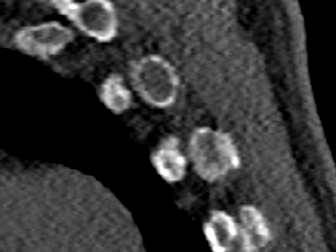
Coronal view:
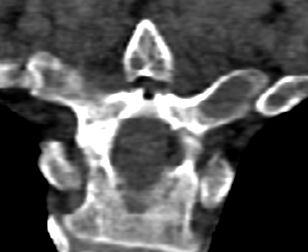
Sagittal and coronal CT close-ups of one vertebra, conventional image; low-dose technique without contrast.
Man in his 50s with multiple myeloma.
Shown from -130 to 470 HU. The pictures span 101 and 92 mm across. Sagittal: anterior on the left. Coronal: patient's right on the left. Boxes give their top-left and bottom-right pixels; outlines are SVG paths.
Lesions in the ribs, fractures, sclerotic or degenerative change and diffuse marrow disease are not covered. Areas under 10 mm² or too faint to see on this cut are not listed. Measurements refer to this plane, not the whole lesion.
The pictures show the thoracic spine.
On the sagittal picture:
8 mm focal osteolytic lesion, at x1=83 y1=3 x2=101 y2=27.
12 mm focal osteolytic lesion, at x1=141 y1=61 x2=171 y2=99; about 20 HU inside.
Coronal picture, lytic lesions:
- 17 mm focal osteolytic lesion, at x1=201 y1=76 x2=249 y2=117; about 30 HU inside.
- 7 mm focal osteolytic lesion, at x1=84 y1=210 x2=95 y2=231.
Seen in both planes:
The lesion at x1=141 y1=61 x2=171 y2=99 (sagittal) is the one at x1=201 y1=76 x2=249 y2=117 (coronal): 9 mm front to back, 14 mm side to side, 12 mm tall.